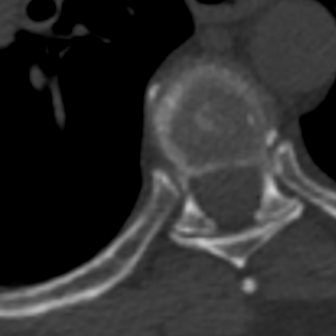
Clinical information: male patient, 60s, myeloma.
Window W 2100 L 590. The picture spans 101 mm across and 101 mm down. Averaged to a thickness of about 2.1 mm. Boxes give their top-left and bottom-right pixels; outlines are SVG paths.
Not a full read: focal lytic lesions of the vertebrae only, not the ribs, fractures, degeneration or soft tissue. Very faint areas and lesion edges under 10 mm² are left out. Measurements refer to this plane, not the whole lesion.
Axial CT slice, enlarged on the vertebra, conventional reconstruction; unenhanced low-dose dual-energy scan.
Thoracic spine.
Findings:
No lytic lesion was outlined on this cut.